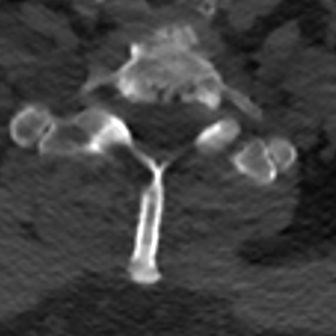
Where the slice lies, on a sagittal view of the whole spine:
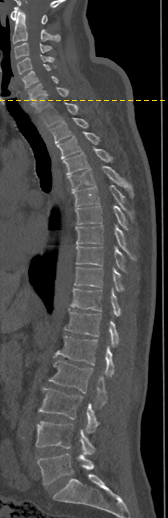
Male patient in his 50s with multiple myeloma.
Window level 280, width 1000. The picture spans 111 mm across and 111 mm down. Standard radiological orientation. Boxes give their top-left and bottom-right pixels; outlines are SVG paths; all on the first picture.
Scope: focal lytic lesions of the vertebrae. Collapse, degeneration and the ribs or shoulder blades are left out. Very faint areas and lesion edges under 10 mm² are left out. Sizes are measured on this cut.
Top picture: spine CT, axial close-up, conventional reconstruction; unenhanced low-dose dual-energy scan.
The slice cuts parts of C6, C7 and T1.
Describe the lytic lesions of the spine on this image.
No focal lytic lesion is marked on this image.